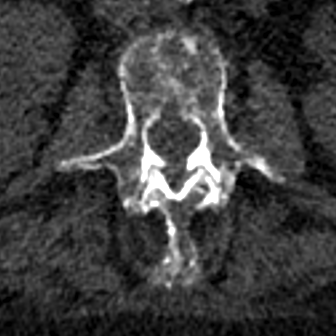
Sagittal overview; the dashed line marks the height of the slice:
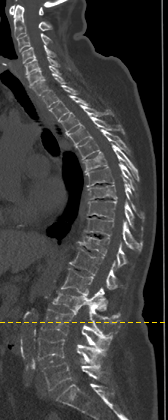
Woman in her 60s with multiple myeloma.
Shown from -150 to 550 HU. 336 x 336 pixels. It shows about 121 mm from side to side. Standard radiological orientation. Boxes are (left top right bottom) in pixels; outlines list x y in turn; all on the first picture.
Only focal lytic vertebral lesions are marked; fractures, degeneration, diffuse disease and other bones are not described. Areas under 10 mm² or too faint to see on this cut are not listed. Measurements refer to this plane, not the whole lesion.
First image: axial CT of the spine, zoomed in, conventional image; low-dose, no contrast.
The slice cuts parts of L2 and L3.
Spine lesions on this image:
| Label | Size on this cut | Position |
|---|---|---|
| lytic lesion | 8 x 5 mm | seen as 2 separate areas, of which the first was measured, (131 65 149 83) and (136 106 143 122) |